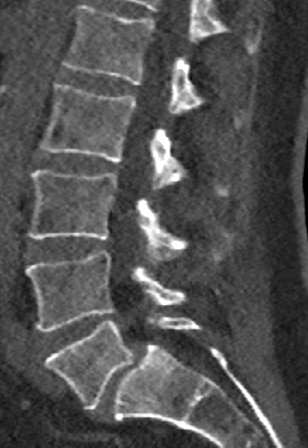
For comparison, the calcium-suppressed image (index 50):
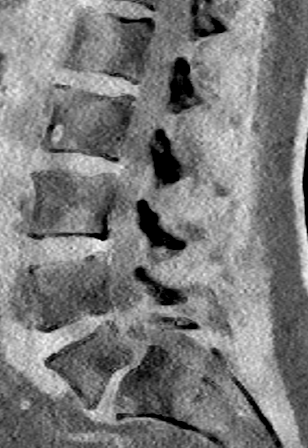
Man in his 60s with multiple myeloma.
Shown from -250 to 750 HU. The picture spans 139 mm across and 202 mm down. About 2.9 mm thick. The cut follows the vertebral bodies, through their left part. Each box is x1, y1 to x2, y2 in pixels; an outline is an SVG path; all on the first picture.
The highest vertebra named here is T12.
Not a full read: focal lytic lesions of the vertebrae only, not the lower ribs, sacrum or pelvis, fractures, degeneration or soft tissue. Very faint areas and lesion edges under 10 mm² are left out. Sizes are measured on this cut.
First image: sagittal CT reformat of the spine, conventional reconstruction; low-dose technique without contrast.
Vertebrae in view: T12 to L5.
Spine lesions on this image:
| Label | Size on this cut | Position |
|---|---|---|
| focal osteolytic lesion | 8 mm | x1=53 y1=125 x2=63 y2=142 |
| focal osteolytic lesion | 10 mm | x1=38 y1=211 x2=50 y2=232 |